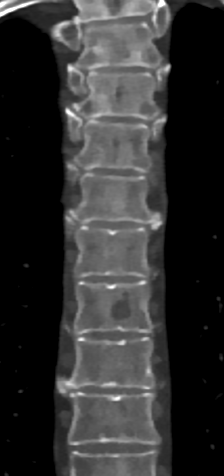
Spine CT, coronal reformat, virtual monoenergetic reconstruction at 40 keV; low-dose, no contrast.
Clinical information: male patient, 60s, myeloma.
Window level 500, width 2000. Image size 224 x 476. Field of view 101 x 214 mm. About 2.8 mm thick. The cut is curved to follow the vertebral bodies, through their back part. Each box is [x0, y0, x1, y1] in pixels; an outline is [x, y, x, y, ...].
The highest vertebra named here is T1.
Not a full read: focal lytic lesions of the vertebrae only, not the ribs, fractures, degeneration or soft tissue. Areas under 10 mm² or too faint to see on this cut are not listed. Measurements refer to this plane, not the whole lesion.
Vertebrae in view: T1 to T10.
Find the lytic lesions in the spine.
Partly visible focal osteolytic lesion, at [109, 0, 119, 13]. Focal osteolytic lesion, 5 by 3 mm, at [83, 102, 90, 112]. Focal osteolytic lesion, 10 by 5 mm, at [81, 286, 94, 307]. Focal osteolytic lesion, 14 by 9 mm, outline [123, 292, 127, 292, 127, 304, 132, 311, 129, 316, 121, 320, 115, 320, 110, 313, 112, 311, 112, 306, 117, 301, 124, 298]. Partly visible focal osteolytic lesion, at [75, 457, 94, 475].
Summary: five focal osteolytic lesions.